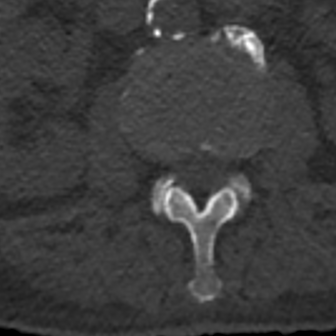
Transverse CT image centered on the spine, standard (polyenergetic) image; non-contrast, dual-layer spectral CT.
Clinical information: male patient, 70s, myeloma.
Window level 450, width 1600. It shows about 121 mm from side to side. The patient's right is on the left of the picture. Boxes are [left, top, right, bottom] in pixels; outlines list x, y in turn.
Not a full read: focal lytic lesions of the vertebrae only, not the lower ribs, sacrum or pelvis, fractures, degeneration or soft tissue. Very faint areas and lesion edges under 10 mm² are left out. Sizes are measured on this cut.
Lumbar spine.
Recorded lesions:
No focal lytic lesion is marked on this image.